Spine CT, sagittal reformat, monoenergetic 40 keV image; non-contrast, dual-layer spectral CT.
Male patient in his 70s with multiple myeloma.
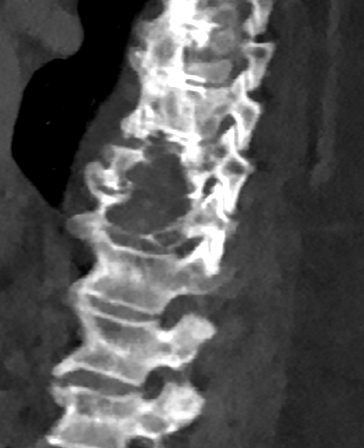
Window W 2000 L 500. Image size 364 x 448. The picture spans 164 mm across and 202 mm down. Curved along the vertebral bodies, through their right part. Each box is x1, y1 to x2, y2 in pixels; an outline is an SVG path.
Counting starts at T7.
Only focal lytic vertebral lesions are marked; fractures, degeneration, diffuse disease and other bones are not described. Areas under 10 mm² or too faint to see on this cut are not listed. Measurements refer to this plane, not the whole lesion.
The image shows T7 to L2.
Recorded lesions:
8 x 5 mm lytic lesion, at x1=156 y1=45 x2=167 y2=61.
46 x 32 mm lytic lesion, outline M152 137L173 143L168 153L178 158L187 191L183 197L189 205L184 214L163 228L143 233L146 226L143 218L118 225L108 220L106 213L131 198L137 186L125 174L137 164H148L155 158L147 150L153 145Z.